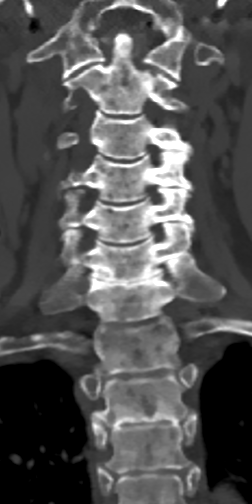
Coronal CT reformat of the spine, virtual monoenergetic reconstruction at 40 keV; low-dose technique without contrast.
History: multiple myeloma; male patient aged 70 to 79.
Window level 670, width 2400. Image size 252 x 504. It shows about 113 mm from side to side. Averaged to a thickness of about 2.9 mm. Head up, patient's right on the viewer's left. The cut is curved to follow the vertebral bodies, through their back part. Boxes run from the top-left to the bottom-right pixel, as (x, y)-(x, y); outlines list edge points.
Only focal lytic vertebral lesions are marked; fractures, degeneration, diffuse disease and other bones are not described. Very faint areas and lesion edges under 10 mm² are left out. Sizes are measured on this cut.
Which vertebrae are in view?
The image shows C1 to T4.
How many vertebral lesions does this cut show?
One focal lytic lesion.
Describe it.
- Focal lytic lesion, 9 x 5 mm, at (140, 398)-(154, 415).